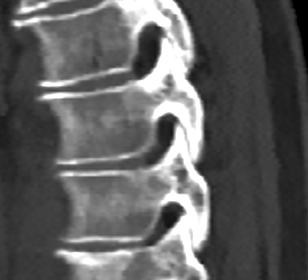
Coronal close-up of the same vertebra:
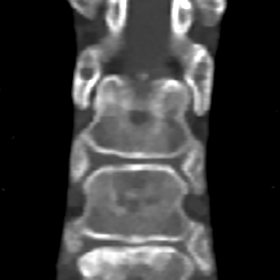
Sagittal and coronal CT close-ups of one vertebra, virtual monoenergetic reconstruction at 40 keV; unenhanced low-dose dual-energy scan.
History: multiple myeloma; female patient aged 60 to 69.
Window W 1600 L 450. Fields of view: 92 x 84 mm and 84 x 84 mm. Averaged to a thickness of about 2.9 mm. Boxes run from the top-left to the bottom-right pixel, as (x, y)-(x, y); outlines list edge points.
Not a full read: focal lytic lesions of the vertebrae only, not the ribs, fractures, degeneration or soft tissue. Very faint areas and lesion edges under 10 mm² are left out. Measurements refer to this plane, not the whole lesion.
The pictures show the thoracic spine.
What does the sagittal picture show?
11 by 8 mm focal lytic lesion, outline (124, 116) (133, 122) (142, 123) (141, 126) (147, 130) (143, 145) (130, 151) (127, 150) (129, 141) (122, 136).
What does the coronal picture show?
11 by 5 mm focal lytic lesion, outline (169, 113) (173, 113) (174, 120) (183, 127) (183, 142) (176, 149) (169, 147) (166, 120).
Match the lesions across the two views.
The lesion at (122, 116)-(147, 151) (sagittal) is the one at (166, 113)-(183, 149) (coronal): 8 mm front to back, 5 mm side to side, 11 mm tall.